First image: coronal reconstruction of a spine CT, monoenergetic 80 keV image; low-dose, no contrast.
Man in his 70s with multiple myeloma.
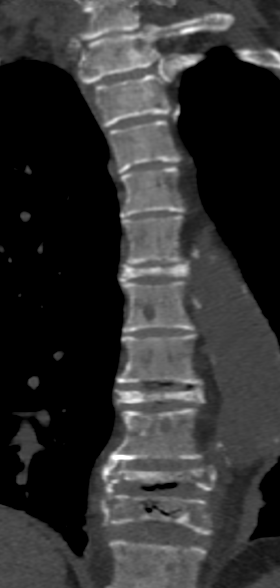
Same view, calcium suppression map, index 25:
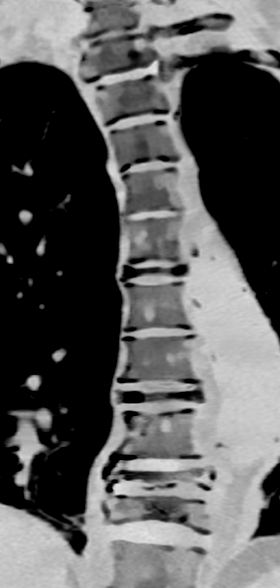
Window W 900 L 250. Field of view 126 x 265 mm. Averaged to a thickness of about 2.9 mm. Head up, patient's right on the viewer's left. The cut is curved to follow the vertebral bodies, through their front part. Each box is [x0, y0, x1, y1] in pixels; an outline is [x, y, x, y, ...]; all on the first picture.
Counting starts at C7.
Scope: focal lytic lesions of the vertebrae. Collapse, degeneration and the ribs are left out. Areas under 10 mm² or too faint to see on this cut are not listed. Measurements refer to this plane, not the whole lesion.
The image shows C7 to L1.
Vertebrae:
C7: [76, 0, 138, 38]; T1: [78, 32, 157, 83]; T2: [95, 76, 168, 126]; T3: [108, 121, 179, 172]; T4: [121, 168, 184, 215]; T5: [123, 216, 181, 263]; T6: [122, 262, 188, 280]; T7: [124, 282, 192, 330]; T8: [117, 335, 199, 383]; T9: [117, 389, 203, 402]; T10: [107, 409, 200, 466]; T11: [102, 467, 216, 491]; T12: [102, 492, 212, 533]; L1: [106, 541, 205, 587]
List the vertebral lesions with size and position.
6 x 5 mm focal lytic lesion, at [135, 39, 146, 49]. Focal lytic lesion, 7 x 5 mm, at [163, 177, 175, 191]. 7 x 4 mm focal lytic lesion, at [135, 230, 147, 243]. 8 x 6 mm focal lytic lesion, at [143, 304, 155, 320]. Focal lytic lesion, 5 x 3 mm, at [128, 430, 138, 437]. 6 x 4 mm focal lytic lesion, at [161, 419, 170, 432]. 9 x 5 mm focal lytic lesion, at [191, 472, 209, 482].
In all, seven focal lytic lesions on this image.